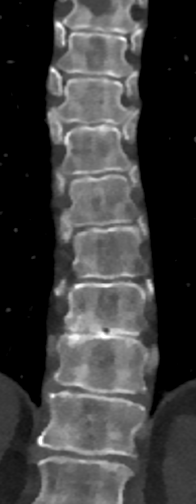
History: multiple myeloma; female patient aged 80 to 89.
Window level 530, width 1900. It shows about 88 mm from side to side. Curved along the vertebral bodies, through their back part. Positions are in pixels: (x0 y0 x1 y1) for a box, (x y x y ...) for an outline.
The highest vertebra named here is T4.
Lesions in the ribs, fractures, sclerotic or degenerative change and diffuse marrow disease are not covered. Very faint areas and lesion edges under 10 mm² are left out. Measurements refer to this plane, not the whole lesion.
Coronal CT reformat of the spine, monoenergetic 40 keV image; low-dose technique without contrast.
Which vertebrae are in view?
Levels shown: T4 to L1.
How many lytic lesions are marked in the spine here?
One osteolytic lesion.
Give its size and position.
- Osteolytic lesion, partly visible, outline (79 0 109 0 109 6 99 15 95 15 86 4).